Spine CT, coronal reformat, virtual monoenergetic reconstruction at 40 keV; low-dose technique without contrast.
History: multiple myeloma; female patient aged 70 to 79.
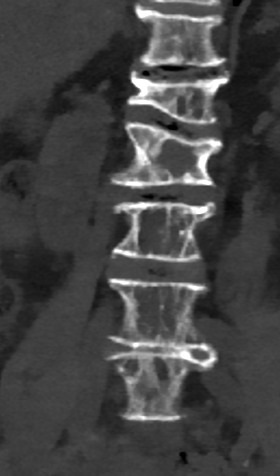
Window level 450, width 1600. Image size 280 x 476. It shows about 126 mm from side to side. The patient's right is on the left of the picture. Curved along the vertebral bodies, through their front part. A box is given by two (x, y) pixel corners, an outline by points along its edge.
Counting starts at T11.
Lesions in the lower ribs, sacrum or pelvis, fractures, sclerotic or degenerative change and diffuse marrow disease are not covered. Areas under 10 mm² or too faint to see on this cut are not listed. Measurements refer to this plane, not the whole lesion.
Vertebrae in view: T11 to L5.
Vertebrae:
T11: (157, 0)-(217, 4)
T12: (138, 8)-(223, 66)
L1: (129, 73)-(226, 122)
L2: (112, 124)-(220, 186)
L3: (114, 203)-(213, 260)
L4: (110, 279)-(213, 355)
L5: (111, 353)-(214, 419)
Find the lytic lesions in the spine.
Focal lytic lesion, 6 x 2 mm, at (153, 96)-(166, 100). 13 x 7 mm focal lytic lesion, in 2 parts (size of the first), (189, 89)-(204, 117) and (177, 96)-(187, 114). 19 x 16 mm focal lytic lesion, at (155, 140)-(197, 176). 28 x 20 mm focal lytic lesion, outline (146, 209) (153, 211) (165, 209) (167, 227) (170, 226) (172, 210) (178, 213) (176, 216) (178, 218) (191, 217) (191, 222) (178, 232) (180, 237) (185, 238) (180, 250) (171, 250) (169, 253) (152, 251) (143, 253) (139, 249) (138, 220) (140, 213). Focal lytic lesion, 29 x 23 mm, outline (136, 287) (170, 287) (177, 293) (184, 288) (191, 292) (183, 303) (182, 312) (176, 315) (174, 333) (167, 334) (168, 328) (165, 325) (159, 328) (159, 332) (153, 338) (140, 332) (136, 321) (140, 316) (136, 311) (138, 302) (134, 297). Focal lytic lesion, 12 x 7 mm, in 3 parts (size of the first), (153, 357)-(169, 381), (136, 383)-(159, 401) and (125, 360)-(138, 375).
Summary: six focal lytic lesions. The largest measures 29 x 23 mm.